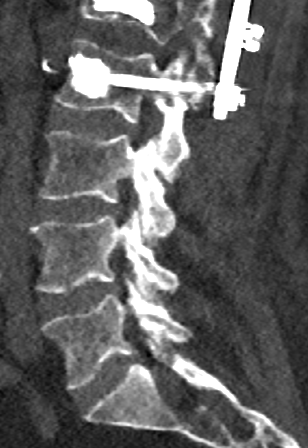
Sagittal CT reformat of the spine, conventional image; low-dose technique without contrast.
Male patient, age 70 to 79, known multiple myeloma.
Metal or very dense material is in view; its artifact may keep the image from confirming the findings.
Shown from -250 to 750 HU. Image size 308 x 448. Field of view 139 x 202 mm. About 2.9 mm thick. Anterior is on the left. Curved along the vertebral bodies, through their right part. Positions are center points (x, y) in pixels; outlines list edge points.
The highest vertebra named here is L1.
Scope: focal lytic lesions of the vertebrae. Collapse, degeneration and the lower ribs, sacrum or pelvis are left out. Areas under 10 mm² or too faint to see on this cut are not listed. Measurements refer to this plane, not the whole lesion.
The image shows L1 to L5.
Recorded lesions:
No focal lytic lesion is marked on this image.